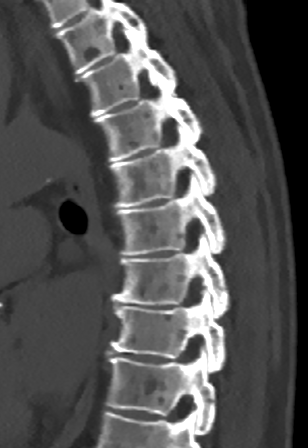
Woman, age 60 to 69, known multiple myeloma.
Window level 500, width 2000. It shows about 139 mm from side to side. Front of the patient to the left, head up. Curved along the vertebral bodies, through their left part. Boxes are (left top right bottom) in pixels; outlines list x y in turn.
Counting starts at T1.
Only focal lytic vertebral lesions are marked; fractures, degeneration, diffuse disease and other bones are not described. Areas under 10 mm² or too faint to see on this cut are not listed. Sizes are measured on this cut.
Sagittal reconstruction of a spine CT, virtual monoenergetic reconstruction at 40 keV; low-dose technique without contrast.
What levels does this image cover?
The image shows T1 to T10.
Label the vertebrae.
T1: (40 0 87 27)
T2: (57 0 146 72)
T3: (78 30 176 115)
T4: (96 82 201 159)
T5: (111 127 214 206)
T6: (117 176 224 254)
T7: (113 236 228 317)
T8: (111 291 224 371)
T9: (107 351 214 433)
T10: (96 412 199 447)
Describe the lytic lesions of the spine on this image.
8 x 6 mm lytic lesion, at (84 46 99 60).
10 x 6 mm lytic lesion, at (130 172 145 191).
6 x 4 mm lytic lesion, at (145 222 155 233).
10 x 5 mm lytic lesion, at (140 274 151 295).
6 x 4 mm lytic lesion, at (158 284 168 295).
6 x 4 mm lytic lesion, at (128 392 138 402).
9 x 6 mm lytic lesion, at (144 376 156 394).